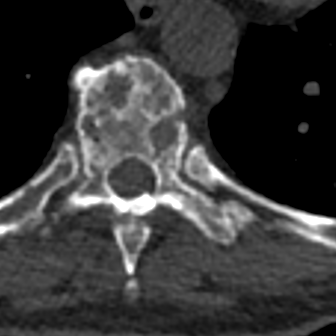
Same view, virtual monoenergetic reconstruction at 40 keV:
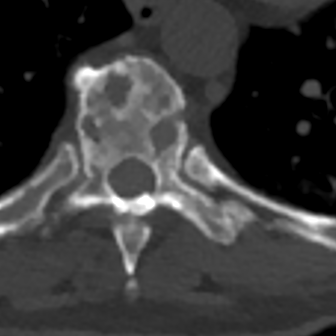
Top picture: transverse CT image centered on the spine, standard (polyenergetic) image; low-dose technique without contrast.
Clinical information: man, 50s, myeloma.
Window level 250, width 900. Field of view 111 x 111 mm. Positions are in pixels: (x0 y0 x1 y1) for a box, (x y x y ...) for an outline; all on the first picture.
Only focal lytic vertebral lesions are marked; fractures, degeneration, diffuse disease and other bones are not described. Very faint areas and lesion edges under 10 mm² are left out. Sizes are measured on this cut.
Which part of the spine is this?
The slice lies in the thoracic spine.
The vertebra's cross-section is at (66 56 234 241).
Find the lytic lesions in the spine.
9 by 5 mm lytic lesion, at (81 116 100 142).
12 by 9 mm lytic lesion, at (96 74 130 105).
13 by 8 mm lytic lesion, in 3 parts (size of the first), (149 118 178 155), (158 95 169 108) and (177 109 187 120).